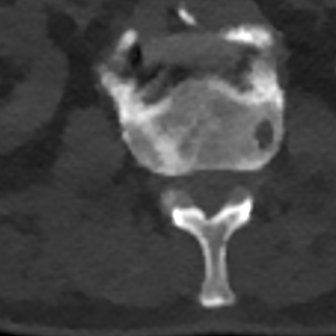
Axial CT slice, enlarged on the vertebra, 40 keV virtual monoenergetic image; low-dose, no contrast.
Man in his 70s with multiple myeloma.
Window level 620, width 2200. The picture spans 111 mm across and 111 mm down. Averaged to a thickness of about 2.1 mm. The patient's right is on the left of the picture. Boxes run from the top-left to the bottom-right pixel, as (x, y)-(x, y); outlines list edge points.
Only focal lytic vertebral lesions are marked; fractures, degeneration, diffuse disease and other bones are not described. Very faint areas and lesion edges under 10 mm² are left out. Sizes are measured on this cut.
The slice lies in the lumbar spine.
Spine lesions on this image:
Osteolytic lesion, 10 x 5 mm, outline (262, 120) (269, 120) (272, 129) (272, 141) (265, 148) (259, 147) (256, 138) (256, 126).
Total: one osteolytic lesion.